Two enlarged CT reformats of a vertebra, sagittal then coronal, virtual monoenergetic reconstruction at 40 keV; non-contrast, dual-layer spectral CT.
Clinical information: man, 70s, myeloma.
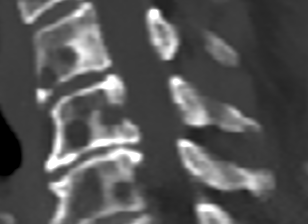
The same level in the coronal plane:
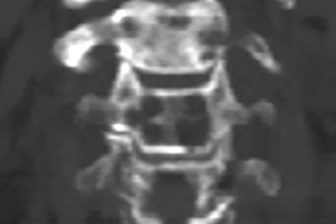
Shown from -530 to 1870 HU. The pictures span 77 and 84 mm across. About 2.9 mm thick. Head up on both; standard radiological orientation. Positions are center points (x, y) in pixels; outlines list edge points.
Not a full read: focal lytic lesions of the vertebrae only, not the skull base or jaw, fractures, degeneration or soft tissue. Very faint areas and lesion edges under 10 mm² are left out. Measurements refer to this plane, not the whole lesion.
The pictures show the cervical spine.
Centered on C4. Neighbors in view: C2, C3, C5 and C6.
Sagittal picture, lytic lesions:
Focal osteolytic lesion, 6 mm, at center (48, 76).
Focal osteolytic lesion, 16 mm, outline (78, 96) (92, 96) (98, 103) (117, 106) (125, 111) (126, 117) (121, 123) (113, 124) (113, 132) (109, 133) (100, 123) (99, 112) (93, 110) (87, 117) (87, 143) (75, 149) (65, 137) (64, 129) (76, 117) (72, 101).
Focal osteolytic lesion, partly visible, at center (85, 195).
Focal osteolytic lesion, 5 mm, at center (122, 191).
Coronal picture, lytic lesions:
Focal osteolytic lesion, 6 mm, at center (215, 37).
Focal osteolytic lesion, 12 mm, at center (144, 119).
Focal osteolytic lesion, 13 mm, at center (192, 121).
Focal osteolytic lesion, partly visible, at center (172, 196).
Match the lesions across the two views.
The lesion at center (48, 76) (sagittal) is the one at center (215, 37) (coronal): 4 mm front to back, 6 mm side to side, 5 mm tall.
Sagittal center (95, 122) matches coronal center (192, 121); AP 16 mm, transverse 9 mm, craniocaudal 13 mm.